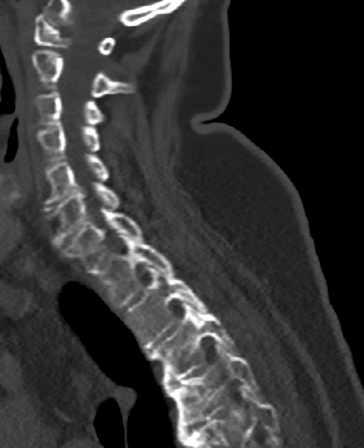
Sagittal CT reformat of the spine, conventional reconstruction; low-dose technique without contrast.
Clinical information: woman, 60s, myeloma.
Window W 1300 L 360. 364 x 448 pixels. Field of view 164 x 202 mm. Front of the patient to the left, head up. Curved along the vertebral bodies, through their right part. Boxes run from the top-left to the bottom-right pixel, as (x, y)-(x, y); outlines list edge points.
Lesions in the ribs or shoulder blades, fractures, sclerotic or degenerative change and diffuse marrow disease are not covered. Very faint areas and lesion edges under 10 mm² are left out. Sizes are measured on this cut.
Levels shown: C1 to T5.
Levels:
C1: (34, 14)-(113, 54); C2: (32, 49)-(136, 97); C3: (36, 92)-(102, 125); C4: (38, 123)-(98, 161); C5: (45, 154)-(109, 210); C6: (52, 182)-(119, 244); C7: (61, 208)-(142, 272); T1: (94, 237)-(172, 308); T2: (124, 267)-(207, 348); T3: (150, 304)-(233, 388); T4: (169, 345)-(260, 431); T5: (177, 390)-(279, 447)
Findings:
| Finding | Size | Location |
|---|---|---|
| focal lytic lesion | 4 x 3 mm | (37, 54)-(45, 61) |
| focal lytic lesion | 8 x 6 mm | (42, 98)-(54, 113) |
| focal lytic lesion | 9 x 5 mm | (65, 204)-(77, 223) |
| focal lytic lesion | 4 x 3 mm | (87, 255)-(95, 261) |